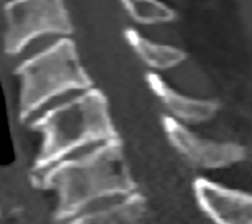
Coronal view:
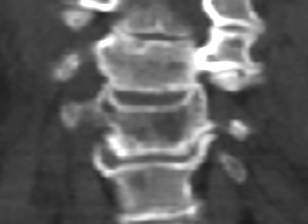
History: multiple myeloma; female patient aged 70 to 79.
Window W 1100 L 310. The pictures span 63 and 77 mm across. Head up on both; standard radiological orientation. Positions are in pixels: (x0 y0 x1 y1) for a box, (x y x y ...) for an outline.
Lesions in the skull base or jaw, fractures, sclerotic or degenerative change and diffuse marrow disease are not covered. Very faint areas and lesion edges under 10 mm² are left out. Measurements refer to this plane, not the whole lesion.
Sagittal and coronal CT close-ups of one vertebra, conventional image; unenhanced low-dose dual-energy scan.
Region: cervical spine.
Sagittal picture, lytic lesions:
Focal osteolytic lesion, 0.8 x 0.6 cm, at (60 107 82 138).
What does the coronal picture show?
Focal osteolytic lesion, 1.0 x 0.8 cm, at (152 106 186 140); about 60 HU inside. 0.5 x 0.3 cm focal osteolytic lesion, at (129 173 147 186).
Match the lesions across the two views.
Sagittal (60 107 82 138) matches coronal (152 106 186 140); AP 6 mm, transverse 9 mm, craniocaudal 9 mm.